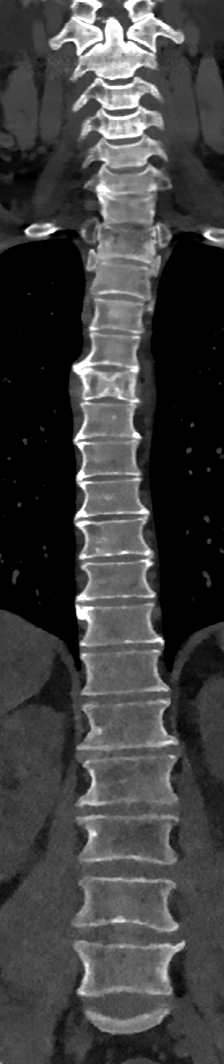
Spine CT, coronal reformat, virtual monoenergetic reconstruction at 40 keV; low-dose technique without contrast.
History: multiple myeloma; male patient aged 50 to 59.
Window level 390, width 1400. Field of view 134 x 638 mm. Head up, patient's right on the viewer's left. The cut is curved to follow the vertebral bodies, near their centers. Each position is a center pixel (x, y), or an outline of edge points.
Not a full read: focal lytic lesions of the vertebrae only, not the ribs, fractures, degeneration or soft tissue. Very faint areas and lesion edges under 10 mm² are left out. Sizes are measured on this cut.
Levels shown: C1 to L5.
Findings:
Focal lytic lesion, 8 by 6 mm, at center (99, 89). 12 by 4 mm focal lytic lesion, at center (93, 384). 6 by 4 mm focal lytic lesion, at center (111, 462). Focal lytic lesion, 10 by 6 mm, at center (94, 529).
In all, four focal lytic lesions on this image. The largest measures 12 by 4 mm.